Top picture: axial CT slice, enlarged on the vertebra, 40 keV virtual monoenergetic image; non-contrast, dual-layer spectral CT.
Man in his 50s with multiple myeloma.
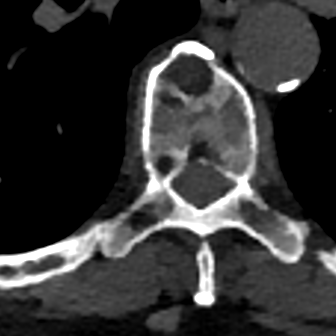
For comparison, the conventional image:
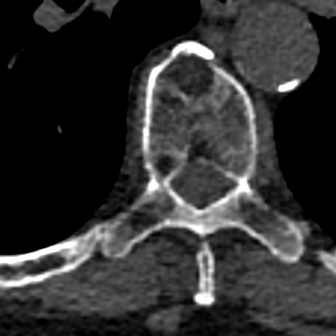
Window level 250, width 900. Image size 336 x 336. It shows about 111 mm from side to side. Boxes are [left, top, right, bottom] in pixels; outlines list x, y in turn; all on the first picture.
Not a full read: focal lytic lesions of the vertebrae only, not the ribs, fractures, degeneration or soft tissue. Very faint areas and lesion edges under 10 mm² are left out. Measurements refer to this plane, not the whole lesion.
Thoracic spine.
The vertebra's cross-section is at [102, 44, 302, 262].
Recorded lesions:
- 0.6 x 0.5 cm osteolytic lesion, at [155, 157, 172, 173].
- 1.8 x 1.3 cm osteolytic lesion, in 2 parts (size of the first), [159, 56, 213, 96] and [161, 90, 183, 108].
- 1.1 x 0.6 cm osteolytic lesion, at [188, 142, 219, 161].